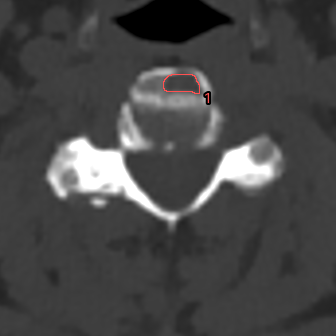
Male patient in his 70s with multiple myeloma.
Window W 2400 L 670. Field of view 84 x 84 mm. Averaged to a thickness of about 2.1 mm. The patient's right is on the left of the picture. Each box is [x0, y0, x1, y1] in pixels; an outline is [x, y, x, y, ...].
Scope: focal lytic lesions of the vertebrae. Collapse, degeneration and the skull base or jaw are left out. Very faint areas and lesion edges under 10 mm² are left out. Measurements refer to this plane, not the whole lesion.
Axial CT slice, enlarged on the vertebra, virtual monoenergetic reconstruction at 40 keV; unenhanced low-dose dual-energy scan.
Region: cervical spine.
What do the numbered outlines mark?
1. Lytic lesion, 0.9 x 0.4 cm, at [164, 75, 198, 92].